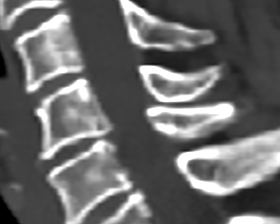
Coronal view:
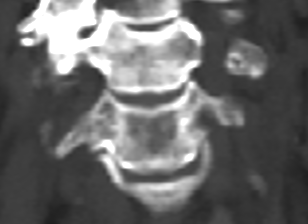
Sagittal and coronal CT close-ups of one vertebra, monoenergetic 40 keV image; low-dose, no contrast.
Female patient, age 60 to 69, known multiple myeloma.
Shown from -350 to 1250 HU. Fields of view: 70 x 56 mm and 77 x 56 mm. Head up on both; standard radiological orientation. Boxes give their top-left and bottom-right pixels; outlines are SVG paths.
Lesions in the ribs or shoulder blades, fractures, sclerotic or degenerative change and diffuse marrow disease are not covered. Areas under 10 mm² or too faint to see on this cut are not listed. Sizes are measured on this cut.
The pictures show the cervical spine.
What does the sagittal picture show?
8 x 4 mm osteolytic lesion, at x1=50 y1=105 x2=66 y2=138.
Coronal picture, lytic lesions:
- 10 x 7 mm osteolytic lesion, at x1=146 y1=121 x2=176 y2=154.
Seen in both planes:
Sagittal x1=50 y1=105 x2=66 y2=138 matches coronal x1=146 y1=121 x2=176 y2=154; AP 4 mm, transverse 8 mm, craniocaudal 8 mm.